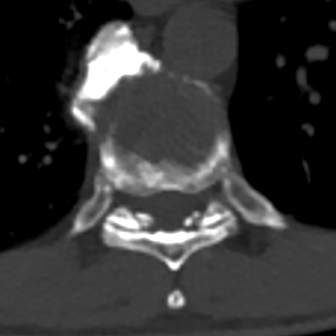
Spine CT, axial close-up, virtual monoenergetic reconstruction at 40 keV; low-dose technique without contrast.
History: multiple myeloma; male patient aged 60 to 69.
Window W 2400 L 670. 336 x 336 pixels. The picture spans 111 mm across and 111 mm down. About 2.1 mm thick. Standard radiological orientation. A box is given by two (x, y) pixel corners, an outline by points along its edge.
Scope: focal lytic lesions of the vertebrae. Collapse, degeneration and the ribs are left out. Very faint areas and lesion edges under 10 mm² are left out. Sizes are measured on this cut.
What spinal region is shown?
The slice lies in the thoracic spine.
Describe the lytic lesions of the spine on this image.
No lytic lesion was outlined on this cut.